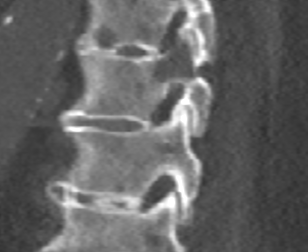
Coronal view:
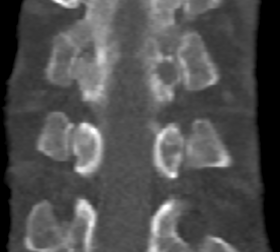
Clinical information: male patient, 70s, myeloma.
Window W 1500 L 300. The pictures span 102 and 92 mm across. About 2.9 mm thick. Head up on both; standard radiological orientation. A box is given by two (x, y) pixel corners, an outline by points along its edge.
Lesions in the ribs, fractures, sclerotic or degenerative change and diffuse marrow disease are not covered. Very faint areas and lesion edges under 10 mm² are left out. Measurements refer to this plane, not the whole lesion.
Spine CT, one level in sagittal and coronal reformats, conventional image; low-dose technique without contrast.
The pictures show the thoracic spine.
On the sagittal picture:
| Finding | Size | Location |
|---|---|---|
| osteolytic lesion | 6 by 6 mm | (98, 27)-(115, 45) |
| osteolytic lesion | 7 by 6 mm | (155, 61)-(174, 80) |
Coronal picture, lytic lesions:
| Label | Size on this cut | Position |
|---|---|---|
| osteolytic lesion | 7 by 4 mm | (160, 63)-(173, 82) |
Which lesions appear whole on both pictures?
The lesion at (155, 61)-(174, 80) (sagittal) is the one at (160, 63)-(173, 82) (coronal): 6 mm front to back, 4 mm side to side, 6 mm tall.